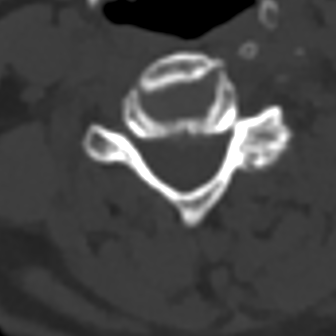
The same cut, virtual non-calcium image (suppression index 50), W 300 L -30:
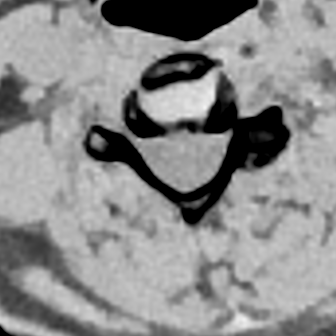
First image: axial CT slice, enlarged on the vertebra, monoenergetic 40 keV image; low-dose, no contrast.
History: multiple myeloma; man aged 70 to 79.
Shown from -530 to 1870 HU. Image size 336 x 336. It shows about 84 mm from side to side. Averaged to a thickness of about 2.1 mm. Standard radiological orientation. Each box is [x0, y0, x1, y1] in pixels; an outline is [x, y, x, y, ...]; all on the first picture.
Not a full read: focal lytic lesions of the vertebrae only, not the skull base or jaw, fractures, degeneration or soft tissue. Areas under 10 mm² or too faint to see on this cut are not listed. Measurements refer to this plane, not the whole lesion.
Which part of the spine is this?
The slice lies in the cervical spine.
Levels in the slice: C4 and C5.
Vertebra: [83, 75, 289, 222].
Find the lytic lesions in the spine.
No focal lytic lesion is marked on this image.